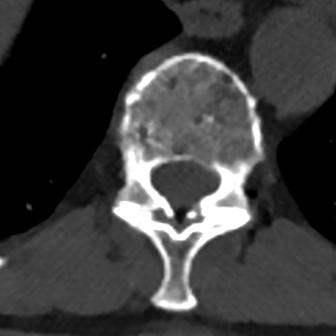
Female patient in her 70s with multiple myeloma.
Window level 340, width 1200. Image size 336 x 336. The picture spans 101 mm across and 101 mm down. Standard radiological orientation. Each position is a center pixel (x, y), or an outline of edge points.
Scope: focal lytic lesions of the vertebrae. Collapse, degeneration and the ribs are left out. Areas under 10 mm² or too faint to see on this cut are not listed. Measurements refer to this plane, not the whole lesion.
Spine CT, axial close-up, virtual monoenergetic reconstruction at 40 keV; unenhanced low-dose dual-energy scan.
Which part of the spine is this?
Region: thoracic spine.
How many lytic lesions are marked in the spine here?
One osteolytic lesion.
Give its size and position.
- 9 x 7 mm osteolytic lesion, outline (224, 75) (232, 79) (227, 87) (237, 95) (237, 98) (223, 99) (217, 104) (214, 101) (212, 86) (216, 82) (220, 83).